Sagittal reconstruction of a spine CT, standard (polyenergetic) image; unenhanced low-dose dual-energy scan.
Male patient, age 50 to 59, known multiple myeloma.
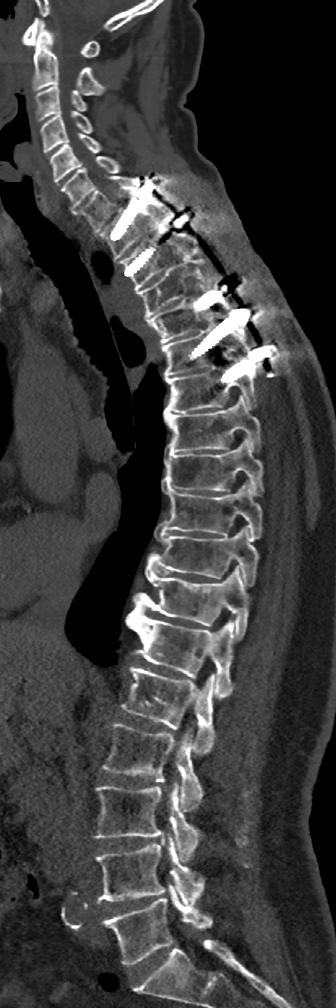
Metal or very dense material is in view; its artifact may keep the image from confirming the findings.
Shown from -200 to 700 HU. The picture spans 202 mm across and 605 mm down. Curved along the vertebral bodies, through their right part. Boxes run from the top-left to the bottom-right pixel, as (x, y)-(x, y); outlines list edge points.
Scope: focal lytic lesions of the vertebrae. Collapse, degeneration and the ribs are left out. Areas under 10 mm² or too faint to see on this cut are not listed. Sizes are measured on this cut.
Vertebrae in view: C1 to L5.
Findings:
- 0.5 x 0.3 cm osteolytic lesion, at (39, 62)-(44, 68).
- 0.9 x 0.6 cm osteolytic lesion, at (87, 207)-(97, 218).
- 0.9 x 0.5 cm osteolytic lesion, at (115, 240)-(124, 253).
- 1.0 x 0.8 cm osteolytic lesion, at (163, 278)-(176, 293).
- 1.4 x 0.7 cm osteolytic lesion, at (179, 418)-(191, 441).
- 1.9 x 0.9 cm osteolytic lesion, outline (219, 417) (225, 419) (225, 421) (229, 423) (230, 427) (226, 430) (215, 434) (209, 432) (206, 434) (205, 438) (202, 438) (200, 435) (202, 432) (200, 427) (204, 423) (203, 425) (205, 427) (210, 426).
- 1.8 x 1.4 cm osteolytic lesion, outline (179, 459) (183, 459) (187, 462) (197, 459) (199, 463) (199, 469) (194, 475) (192, 481) (188, 481) (181, 484) (172, 472) (174, 466) (179, 463).
- 1.1 x 0.4 cm osteolytic lesion, in 2 parts (size of the first), (224, 461)-(240, 470) and (242, 456)-(248, 460).
- 1.2 x 0.7 cm osteolytic lesion, at (176, 501)-(192, 512).
- 0.6 x 0.5 cm osteolytic lesion, at (223, 506)-(231, 514).
- 0.9 x 0.5 cm osteolytic lesion, at (171, 540)-(179, 553).
- 1.6 x 1.4 cm osteolytic lesion, outline (194, 542) (200, 542) (212, 549) (211, 555) (213, 558) (200, 559) (198, 564) (201, 565) (201, 567) (192, 567) (193, 563) (191, 559) (195, 556) (194, 554) (196, 552) (193, 543).
- 1.0 x 0.6 cm osteolytic lesion, at (164, 583)-(176, 596).
- 0.9 x 0.5 cm osteolytic lesion, at (189, 603)-(197, 616).
- 0.6 x 0.5 cm osteolytic lesion, at (180, 642)-(188, 650).
- 1.6 x 1.1 cm osteolytic lesion, outline (145, 678) (150, 678) (153, 683) (152, 688) (154, 693) (151, 695) (152, 699) (150, 701) (138, 701) (136, 697) (138, 695) (138, 687) (140, 684) (140, 680) (143, 680).
- 1.0 x 0.7 cm osteolytic lesion, at (177, 690)-(189, 704).
- 1.2 x 0.5 cm osteolytic lesion, at (153, 749)-(161, 767).
- 1.2 x 1.1 cm osteolytic lesion, at (122, 796)-(140, 814).